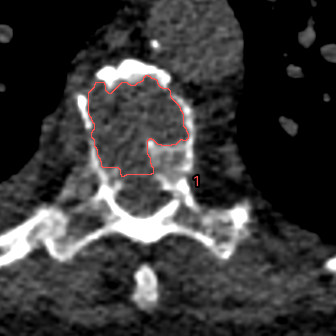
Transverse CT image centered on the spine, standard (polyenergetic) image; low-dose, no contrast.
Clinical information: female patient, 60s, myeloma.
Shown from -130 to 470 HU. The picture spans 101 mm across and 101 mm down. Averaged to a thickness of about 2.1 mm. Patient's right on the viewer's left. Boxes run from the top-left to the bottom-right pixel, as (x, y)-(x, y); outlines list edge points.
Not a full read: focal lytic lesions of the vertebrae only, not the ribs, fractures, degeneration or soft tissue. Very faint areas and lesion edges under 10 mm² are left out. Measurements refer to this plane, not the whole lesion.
Region: thoracic spine.
Vertebra: (46, 60)-(244, 261).
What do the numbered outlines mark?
1. 32 mm focal osteolytic lesion, outline (146, 76) (169, 91) (182, 114) (187, 137) (170, 144) (149, 137) (146, 154) (152, 172) (122, 175) (118, 166) (102, 165) (92, 136) (95, 123) (89, 113) (89, 93) (96, 83) (103, 83) (111, 94) (122, 83) (135, 86); mean about 30 HU.